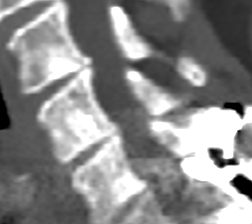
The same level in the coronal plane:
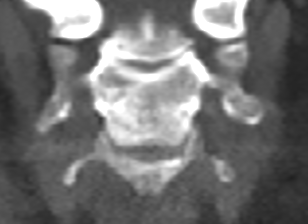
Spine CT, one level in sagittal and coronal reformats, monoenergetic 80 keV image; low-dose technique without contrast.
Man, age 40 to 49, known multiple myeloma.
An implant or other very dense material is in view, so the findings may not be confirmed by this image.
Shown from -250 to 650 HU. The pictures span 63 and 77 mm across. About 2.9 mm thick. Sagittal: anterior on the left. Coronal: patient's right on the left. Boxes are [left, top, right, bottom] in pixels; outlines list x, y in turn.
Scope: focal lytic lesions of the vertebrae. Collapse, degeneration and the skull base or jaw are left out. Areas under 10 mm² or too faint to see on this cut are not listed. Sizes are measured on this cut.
Cervical spine.
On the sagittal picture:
No lytic lesion was outlined on this cut.
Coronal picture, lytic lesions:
No lytic lesion was outlined on this cut.